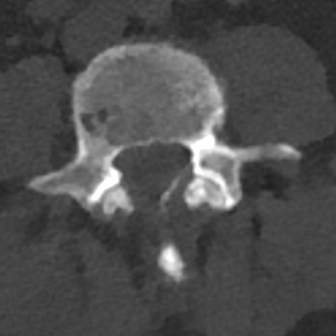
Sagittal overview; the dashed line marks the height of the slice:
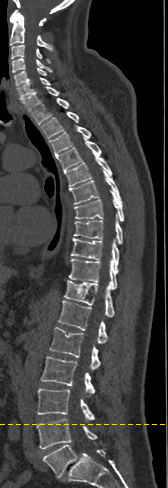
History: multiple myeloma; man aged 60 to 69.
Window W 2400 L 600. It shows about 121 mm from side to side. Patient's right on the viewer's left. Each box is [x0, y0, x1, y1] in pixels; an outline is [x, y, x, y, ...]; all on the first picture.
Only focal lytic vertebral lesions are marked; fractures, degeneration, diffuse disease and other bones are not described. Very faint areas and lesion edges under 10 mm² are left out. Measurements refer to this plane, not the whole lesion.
First image: axial CT of the spine, zoomed in, 40 keV virtual monoenergetic image; low-dose, no contrast.
Levels in the slice: L3 and L4.
Spine lesions on this image:
| Label | Size on this cut | Position |
|---|---|---|
| focal osteolytic lesion | 0.7 x 0.4 cm | [82, 113, 92, 131] |
| focal osteolytic lesion | 0.5 x 0.3 cm | [98, 111, 107, 122] |